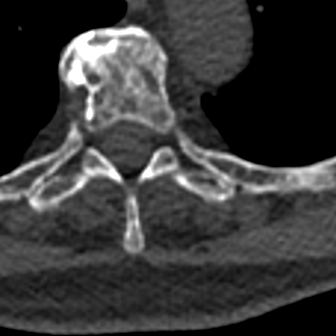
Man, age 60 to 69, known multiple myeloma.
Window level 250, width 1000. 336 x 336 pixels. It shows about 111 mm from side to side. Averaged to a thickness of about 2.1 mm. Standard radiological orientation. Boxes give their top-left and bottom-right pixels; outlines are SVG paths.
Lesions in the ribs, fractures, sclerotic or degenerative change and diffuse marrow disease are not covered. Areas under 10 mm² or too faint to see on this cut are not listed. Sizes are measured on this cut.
Axial CT of the spine, zoomed in, conventional image; unenhanced low-dose dual-energy scan.
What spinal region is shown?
Thoracic spine.
The slice cuts parts of T3, T4 and T5.
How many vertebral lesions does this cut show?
Five focal osteolytic lesions.
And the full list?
Focal osteolytic lesion, 4 x 3 mm, at x1=87 y1=73 x2=99 y2=83.
Focal osteolytic lesion, 6 x 3 mm, at x1=94 y1=87 x2=105 y2=104.
Focal osteolytic lesion, 5 x 4 mm, at x1=121 y1=99 x2=136 y2=110.
Focal osteolytic lesion, 9 x 4 mm, at x1=142 y1=68 x2=158 y2=92.
Focal osteolytic lesion, 4 x 3 mm, at x1=153 y1=112 x2=164 y2=122.